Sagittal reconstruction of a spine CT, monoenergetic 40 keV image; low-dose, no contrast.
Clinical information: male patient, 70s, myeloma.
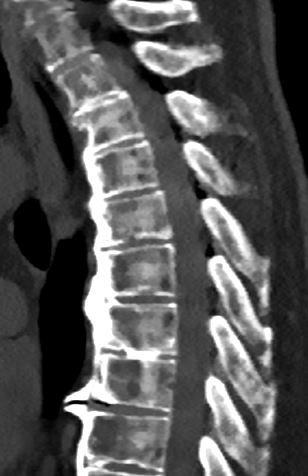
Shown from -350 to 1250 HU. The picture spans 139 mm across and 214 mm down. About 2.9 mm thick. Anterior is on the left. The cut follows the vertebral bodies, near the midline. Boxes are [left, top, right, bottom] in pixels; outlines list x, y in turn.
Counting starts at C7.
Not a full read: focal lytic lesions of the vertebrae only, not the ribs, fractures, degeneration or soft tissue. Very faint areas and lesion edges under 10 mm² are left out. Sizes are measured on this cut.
The image shows C7 to T10.
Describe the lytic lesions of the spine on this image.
- Partly shown focal osteolytic lesion, at [23, 0, 48, 13].
- 9 x 5 mm focal osteolytic lesion, at [47, 23, 58, 40].
- 6 x 4 mm focal osteolytic lesion, at [55, 45, 65, 56].
- 8 x 5 mm focal osteolytic lesion, at [75, 87, 91, 98].
- 5 x 4 mm focal osteolytic lesion, at [101, 82, 111, 90].
- 6 x 4 mm focal osteolytic lesion, at [97, 132, 107, 142].
- 6 x 5 mm focal osteolytic lesion, at [121, 111, 132, 121].
- 14 x 8 mm focal osteolytic lesion, at [99, 154, 117, 184].
- 6 x 4 mm focal osteolytic lesion, at [138, 174, 148, 182].
- 8 x 5 mm focal osteolytic lesion, at [154, 217, 169, 230].
- 16 x 8 mm focal osteolytic lesion, at [112, 255, 130, 291].
- 6 x 3 mm focal osteolytic lesion, at [160, 250, 167, 260].
- 7 x 4 mm focal osteolytic lesion, at [160, 276, 169, 290].
- 7 x 4 mm focal osteolytic lesion, at [164, 313, 172, 326].
- 19 x 13 mm focal osteolytic lesion, at [110, 360, 139, 396].
- 11 x 7 mm focal osteolytic lesion, at [157, 368, 171, 391].
- 17 x 12 mm focal osteolytic lesion, at [90, 417, 119, 453].